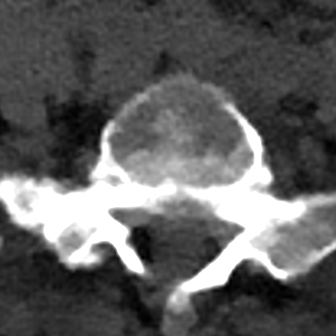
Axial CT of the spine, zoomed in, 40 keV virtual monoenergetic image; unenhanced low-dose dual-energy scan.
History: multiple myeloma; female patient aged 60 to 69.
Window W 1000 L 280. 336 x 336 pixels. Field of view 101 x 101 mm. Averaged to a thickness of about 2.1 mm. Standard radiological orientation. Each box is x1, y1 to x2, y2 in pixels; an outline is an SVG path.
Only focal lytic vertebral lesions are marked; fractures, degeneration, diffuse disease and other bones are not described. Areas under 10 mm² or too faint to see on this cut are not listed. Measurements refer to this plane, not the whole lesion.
Lumbar spine.
Spine lesions on this image:
No focal lytic lesion is marked on this image.